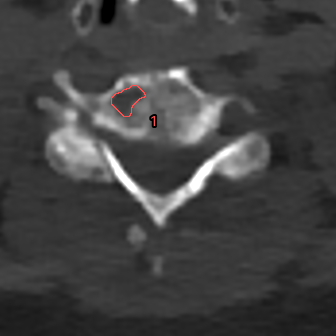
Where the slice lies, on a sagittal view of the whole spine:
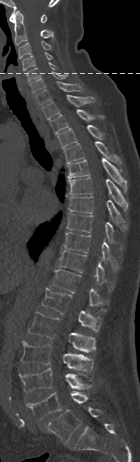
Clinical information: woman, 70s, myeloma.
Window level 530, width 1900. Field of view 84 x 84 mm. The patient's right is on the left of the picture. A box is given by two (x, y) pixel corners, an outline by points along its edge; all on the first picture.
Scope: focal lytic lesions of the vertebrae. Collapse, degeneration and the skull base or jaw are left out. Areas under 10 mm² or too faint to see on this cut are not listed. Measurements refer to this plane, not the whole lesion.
First image: transverse CT image centered on the spine, monoenergetic 40 keV image; low-dose, no contrast.
The slice cuts parts of C5 and C6.
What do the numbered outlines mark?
1. Osteolytic lesion, 0.8 x 0.6 cm, outline (132, 86) (144, 95) (131, 105) (129, 114) (124, 115) (112, 103) (112, 98).